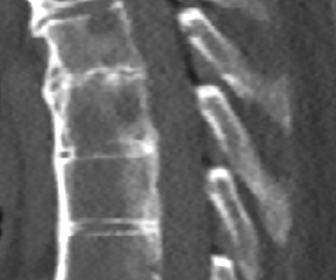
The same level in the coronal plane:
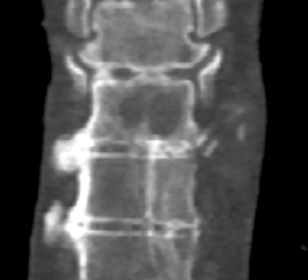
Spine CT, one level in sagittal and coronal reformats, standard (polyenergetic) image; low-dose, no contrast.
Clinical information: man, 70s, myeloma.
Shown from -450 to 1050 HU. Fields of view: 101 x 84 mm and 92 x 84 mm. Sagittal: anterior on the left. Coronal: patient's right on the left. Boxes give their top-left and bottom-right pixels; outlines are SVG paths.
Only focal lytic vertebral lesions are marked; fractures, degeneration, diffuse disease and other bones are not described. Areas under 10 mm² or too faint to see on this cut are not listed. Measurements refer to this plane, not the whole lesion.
Thoracic spine.
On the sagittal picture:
10 mm focal osteolytic lesion, seen as 2 separate areas, of which the first was measured, x1=87 y1=10 x2=116 y2=33 and x1=101 y1=54 x2=116 y2=65. 13 mm focal osteolytic lesion, seen as 2 separate areas, of which the first was measured, x1=74 y1=104 x2=112 y2=144 and x1=113 y1=94 x2=138 y2=122. Focal osteolytic lesion, 21 mm, at x1=74 y1=160 x2=125 y2=219. Partly visible focal osteolytic lesion, at x1=71 y1=236 x2=128 y2=279.
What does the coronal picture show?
4 mm focal osteolytic lesion, at x1=180 y1=48 x2=192 y2=59. Focal osteolytic lesion, 19 mm, at x1=119 y1=92 x2=180 y2=135. 19 mm focal osteolytic lesion, at x1=96 y1=160 x2=138 y2=213. Focal osteolytic lesion, partly visible, seen as 2 separate areas, outline M145 262L157 268L154 277L95 279L104 273L105 266L109 267V272L113 276L118 277L126 269L130 272L136 271Z and x1=113 y1=237 x2=131 y2=259.
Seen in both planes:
The lesion at x1=74 y1=160 x2=125 y2=219 (sagittal) is the one at x1=96 y1=160 x2=138 y2=213 (coronal): 15 mm front to back, 13 mm side to side, 18 mm tall.